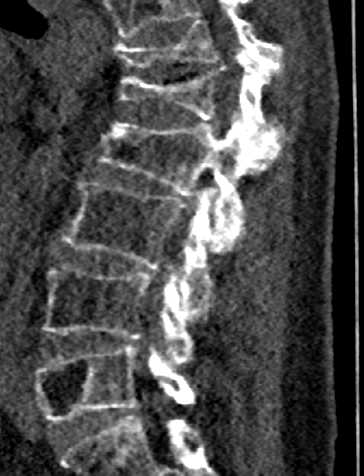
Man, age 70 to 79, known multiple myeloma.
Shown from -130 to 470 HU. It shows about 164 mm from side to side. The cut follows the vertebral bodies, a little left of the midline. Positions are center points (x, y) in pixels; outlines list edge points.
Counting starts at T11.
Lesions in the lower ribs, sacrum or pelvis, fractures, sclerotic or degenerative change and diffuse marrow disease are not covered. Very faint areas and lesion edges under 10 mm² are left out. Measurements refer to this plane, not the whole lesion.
Sagittal reconstruction of a spine CT, standard (polyenergetic) image; low-dose, no contrast.
Vertebrae in view: T11 to L5.
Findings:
Partly visible lytic lesion, at center (147, 9). Lytic lesion, 20 x 9 mm, seen as 2 separate areas, of which the first was measured, outline (166, 146) (177, 146) (179, 148) (186, 147) (191, 154) (195, 155) (195, 160) (191, 162) (187, 160) (178, 161) (177, 152) (170, 147) (165, 159) (165, 166) (160, 166) (154, 160) (151, 161) (151, 156) (153, 154) (160, 154) and center (123, 151). 30 x 20 mm lytic lesion, seen as 2 separate areas, of which the first was measured, outline (118, 202) (143, 203) (139, 210) (144, 219) (129, 220) (125, 223) (129, 228) (134, 229) (128, 239) (136, 243) (134, 245) (117, 245) (91, 241) (88, 237) (95, 236) (96, 232) (107, 230) (100, 227) (94, 219) (109, 216) (113, 212) (121, 210) and center (100, 203). 28 x 17 mm lytic lesion, outline (79, 360) (84, 360) (86, 363) (85, 378) (80, 385) (82, 391) (73, 403) (67, 405) (68, 410) (64, 414) (56, 415) (53, 413) (55, 409) (51, 406) (42, 384) (49, 373) (62, 371) (68, 364) (75, 364).
Total: four lytic lesions.